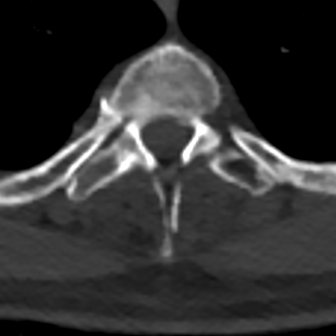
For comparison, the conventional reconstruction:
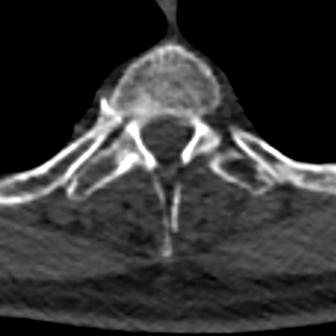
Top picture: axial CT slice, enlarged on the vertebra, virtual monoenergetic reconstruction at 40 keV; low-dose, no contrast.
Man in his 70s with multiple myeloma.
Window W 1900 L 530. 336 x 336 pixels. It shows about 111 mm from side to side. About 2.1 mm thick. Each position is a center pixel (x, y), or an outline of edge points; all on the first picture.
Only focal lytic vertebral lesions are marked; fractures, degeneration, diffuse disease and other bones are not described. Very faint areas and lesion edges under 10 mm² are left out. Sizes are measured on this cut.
Thoracic spine.
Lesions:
No focal lytic lesion is marked on this image.